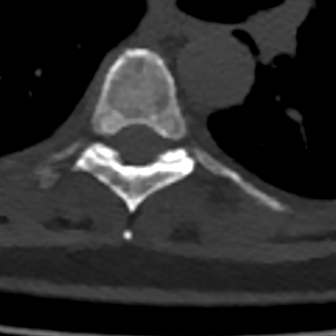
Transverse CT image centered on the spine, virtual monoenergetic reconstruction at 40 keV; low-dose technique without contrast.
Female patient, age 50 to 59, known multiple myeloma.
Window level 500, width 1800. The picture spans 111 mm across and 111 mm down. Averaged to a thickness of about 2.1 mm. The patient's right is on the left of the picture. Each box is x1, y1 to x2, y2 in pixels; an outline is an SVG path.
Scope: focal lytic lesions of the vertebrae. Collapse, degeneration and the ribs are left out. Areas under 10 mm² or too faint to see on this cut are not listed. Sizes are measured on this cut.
Region: thoracic spine.
Vertebra: x1=43 y1=49 x2=192 y2=209.
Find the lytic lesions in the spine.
| Finding | Size | Location |
|---|---|---|
| focal lytic lesion | 6 x 4 mm | x1=155 y1=96 x2=167 y2=111 |